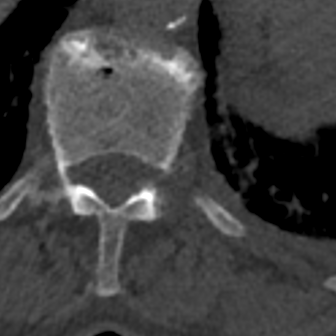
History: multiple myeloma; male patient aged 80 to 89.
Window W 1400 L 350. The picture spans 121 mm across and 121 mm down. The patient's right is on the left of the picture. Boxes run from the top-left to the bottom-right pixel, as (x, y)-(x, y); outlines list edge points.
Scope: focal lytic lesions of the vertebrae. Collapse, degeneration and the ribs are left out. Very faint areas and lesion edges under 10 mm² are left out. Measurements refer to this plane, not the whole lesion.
Axial CT slice, enlarged on the vertebra, standard (polyenergetic) image; unenhanced low-dose dual-energy scan.
Thoracic spine.
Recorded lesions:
No lytic lesion was outlined on this cut.